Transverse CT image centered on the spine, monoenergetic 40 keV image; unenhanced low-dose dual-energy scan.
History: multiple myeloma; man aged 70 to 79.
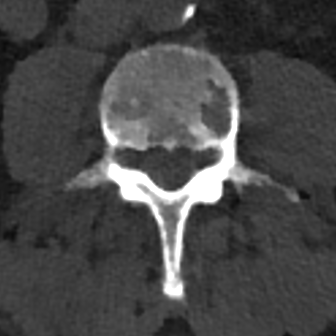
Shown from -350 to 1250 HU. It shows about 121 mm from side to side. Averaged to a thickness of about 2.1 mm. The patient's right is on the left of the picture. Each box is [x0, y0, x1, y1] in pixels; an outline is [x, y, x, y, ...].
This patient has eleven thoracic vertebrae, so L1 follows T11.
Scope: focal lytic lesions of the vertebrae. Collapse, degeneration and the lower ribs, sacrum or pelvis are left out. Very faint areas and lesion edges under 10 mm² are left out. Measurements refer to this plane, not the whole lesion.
Lumbar spine.
The vertebra's cross-section is at [74, 45, 297, 296].
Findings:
21 x 11 mm osteolytic lesion, at [201, 80, 230, 136].
Total: one osteolytic lesion.